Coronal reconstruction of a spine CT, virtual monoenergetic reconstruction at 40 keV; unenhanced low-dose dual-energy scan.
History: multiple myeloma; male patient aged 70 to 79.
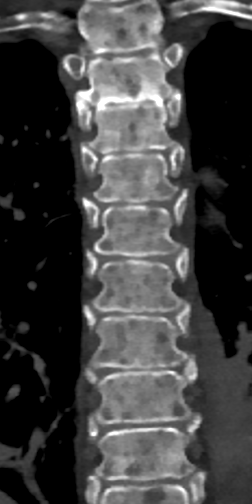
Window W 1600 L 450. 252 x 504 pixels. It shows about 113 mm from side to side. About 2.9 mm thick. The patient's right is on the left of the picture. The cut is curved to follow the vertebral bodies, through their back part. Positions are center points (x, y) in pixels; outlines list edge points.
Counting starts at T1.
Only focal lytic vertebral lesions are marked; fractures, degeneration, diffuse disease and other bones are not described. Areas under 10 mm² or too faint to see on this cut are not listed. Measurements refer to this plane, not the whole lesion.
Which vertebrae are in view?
Vertebrae in view: T1 to T10.
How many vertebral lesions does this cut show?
Five focal osteolytic lesions.
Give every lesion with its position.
- Focal osteolytic lesion, 8 by 5 mm, at center (130, 87).
- Focal osteolytic lesion, 5 by 4 mm, at center (162, 337).
- Focal osteolytic lesion, 6 by 5 mm, at center (179, 409).
- Focal osteolytic lesion, 6 by 3 mm, at center (133, 470).
- Focal osteolytic lesion, partly visible, at center (154, 496).